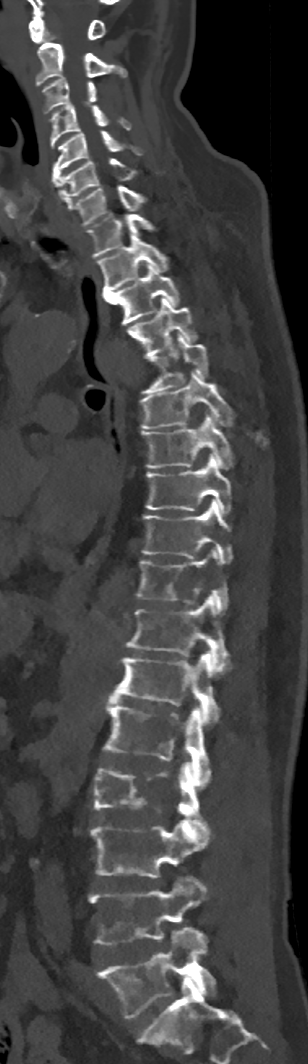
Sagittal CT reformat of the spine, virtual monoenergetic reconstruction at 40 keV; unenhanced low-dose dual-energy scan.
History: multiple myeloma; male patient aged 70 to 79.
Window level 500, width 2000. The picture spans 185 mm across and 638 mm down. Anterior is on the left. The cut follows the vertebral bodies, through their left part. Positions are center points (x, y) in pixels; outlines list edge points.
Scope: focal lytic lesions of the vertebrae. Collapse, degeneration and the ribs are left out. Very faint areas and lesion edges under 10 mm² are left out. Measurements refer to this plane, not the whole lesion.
Levels shown: C1 to L5.
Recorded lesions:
| Finding | Size | Location |
|---|---|---|
| osteolytic lesion | 7 by 4 mm | center (61, 125) |
| osteolytic lesion | 4 by 4 mm | center (117, 275) |
| osteolytic lesion | 15 by 8 mm | center (143, 300) |
| osteolytic lesion | 7 by 6 mm | center (177, 405) |
| osteolytic lesion | 7 by 6 mm | center (176, 440) |
| osteolytic lesion | 26 by 11 mm | outline (157, 488) (172, 488) (173, 492) (171, 495) (173, 498) (180, 497) (182, 499) (195, 500) (191, 500) (191, 503) (187, 504) (177, 502) (174, 504) (163, 504) (161, 506) (154, 506) (153, 502) (156, 498) |
| osteolytic lesion | 44 by 23 mm | outline (211, 559) (215, 562) (215, 581) (218, 583) (218, 587) (197, 585) (192, 590) (193, 599) (180, 599) (171, 582) (163, 585) (161, 595) (155, 594) (156, 583) (151, 582) (148, 570) (150, 566) (156, 567) (162, 572) (172, 568) (182, 572) (189, 566) (205, 569) |
| osteolytic lesion | 10 by 8 mm | center (205, 625) |
| osteolytic lesion | 11 by 5 mm | center (164, 679) |
| osteolytic lesion | 17 by 13 mm | center (159, 729) |
| osteolytic lesion | 22 by 18 mm | in 2 parts (size of the first), outline (139, 776) (144, 777) (146, 781) (150, 781) (156, 777) (163, 777) (168, 780) (161, 792) (161, 802) (159, 804) (149, 806) (147, 800) (143, 796) (136, 795) (138, 790) (133, 784) (133, 780) and center (114, 789) |
| osteolytic lesion | 37 by 17 mm | outline (148, 830) (156, 830) (164, 844) (164, 852) (148, 857) (146, 854) (138, 855) (138, 851) (117, 853) (110, 850) (113, 840) (106, 835) (107, 832) (145, 833) |
| osteolytic lesion | 24 by 19 mm | in 2 parts (size of the first), outline (149, 897) (159, 898) (160, 901) (158, 904) (162, 909) (159, 915) (152, 918) (151, 923) (155, 926) (153, 933) (148, 932) (151, 928) (150, 924) (140, 925) (138, 922) (135, 922) (133, 913) (130, 911) (133, 908) (133, 902) (136, 898) and center (109, 912) |
| osteolytic lesion | 16 by 8 mm | center (143, 978) |